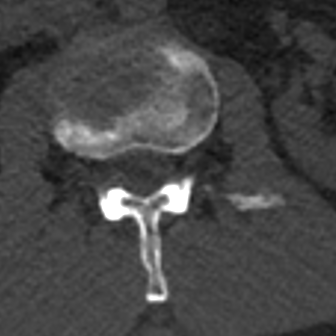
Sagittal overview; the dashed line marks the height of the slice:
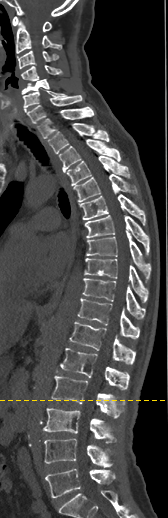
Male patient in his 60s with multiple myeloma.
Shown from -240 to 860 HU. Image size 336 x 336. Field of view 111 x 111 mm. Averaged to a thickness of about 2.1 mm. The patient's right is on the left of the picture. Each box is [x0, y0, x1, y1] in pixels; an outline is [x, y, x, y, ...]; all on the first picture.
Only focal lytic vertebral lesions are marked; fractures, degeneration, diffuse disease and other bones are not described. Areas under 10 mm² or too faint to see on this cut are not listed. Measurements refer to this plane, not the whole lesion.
Top picture: axial CT of the spine, zoomed in, conventional reconstruction; low-dose, no contrast.
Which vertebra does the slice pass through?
The slice passes through L2.
L2 lies at [55, 49, 278, 302].
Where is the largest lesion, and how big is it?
No lytic lesion is recorded on this cut.